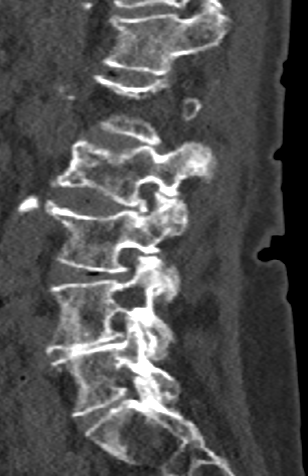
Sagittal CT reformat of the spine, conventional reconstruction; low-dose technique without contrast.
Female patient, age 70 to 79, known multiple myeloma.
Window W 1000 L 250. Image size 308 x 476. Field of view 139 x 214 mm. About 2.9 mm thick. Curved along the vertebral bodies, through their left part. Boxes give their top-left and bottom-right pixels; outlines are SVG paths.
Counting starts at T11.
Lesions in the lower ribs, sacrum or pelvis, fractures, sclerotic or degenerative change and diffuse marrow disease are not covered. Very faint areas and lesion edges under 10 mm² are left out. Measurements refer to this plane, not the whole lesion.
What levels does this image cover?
Vertebrae in view: T11 to L5.
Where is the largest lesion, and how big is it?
2.7 x 1.0 cm osteolytic lesion, outline M137 160L143 161L145 166V173L142 176L133 171H129L123 177L118 176L114 183H111L109 177L105 176L102 179L104 182L101 184L86 177V170L102 164H109L121 169L125 165L134 163Z.
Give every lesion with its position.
2.7 x 1.0 cm osteolytic lesion, outline M137 160L143 161L145 166V173L142 176L133 171H129L123 177L118 176L114 183H111L109 177L105 176L102 179L104 182L101 184L86 177V170L102 164H109L121 169L125 165L134 163Z.
1.8 x 0.9 cm osteolytic lesion, outline M118 222H121V225L115 242H87V234L95 223L104 224L108 230H111L114 227V224Z.
1.9 x 1.1 cm osteolytic lesion, outline M95 296L100 297V305L97 310L102 315V330L96 337L92 336L85 326L79 322L81 320L79 309L85 304L88 306L91 305Z.
1.4 x 0.9 cm osteolytic lesion, outline M133 287H140L142 289L143 304L127 308L116 301L114 298L116 292Z.